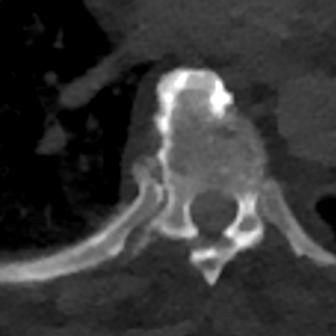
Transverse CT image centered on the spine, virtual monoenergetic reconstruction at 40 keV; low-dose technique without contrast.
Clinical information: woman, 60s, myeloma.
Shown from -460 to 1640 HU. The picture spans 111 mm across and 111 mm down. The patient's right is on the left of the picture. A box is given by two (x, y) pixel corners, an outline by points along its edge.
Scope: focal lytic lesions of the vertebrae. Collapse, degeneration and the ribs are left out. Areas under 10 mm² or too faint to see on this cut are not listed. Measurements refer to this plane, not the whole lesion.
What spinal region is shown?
The slice lies in the thoracic spine.
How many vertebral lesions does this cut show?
One osteolytic lesion.
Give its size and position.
Osteolytic lesion, 7 mm, at (216, 126)-(235, 139).